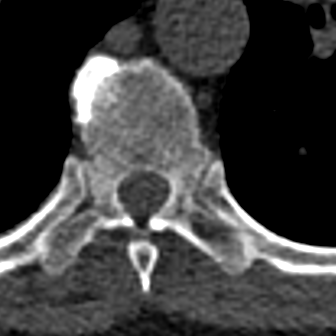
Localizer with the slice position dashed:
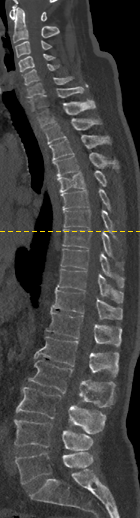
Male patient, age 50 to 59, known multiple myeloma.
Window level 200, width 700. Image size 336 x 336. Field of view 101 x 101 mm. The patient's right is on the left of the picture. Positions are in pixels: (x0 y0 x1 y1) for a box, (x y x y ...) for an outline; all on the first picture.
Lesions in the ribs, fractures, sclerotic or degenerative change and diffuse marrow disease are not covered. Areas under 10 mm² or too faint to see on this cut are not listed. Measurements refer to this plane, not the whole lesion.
Top picture: spine CT, axial close-up, conventional reconstruction; unenhanced low-dose dual-energy scan.
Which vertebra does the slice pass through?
The slice cuts parts of T7 and T8.
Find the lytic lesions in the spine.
No lytic lesion was outlined on this cut.